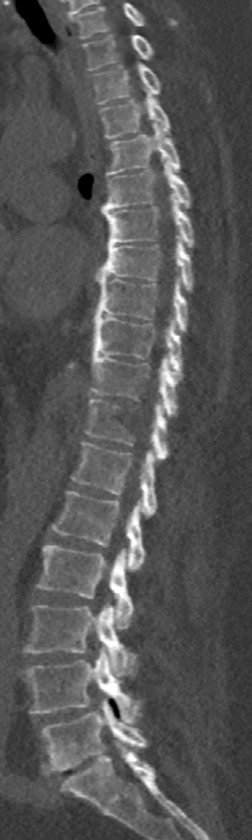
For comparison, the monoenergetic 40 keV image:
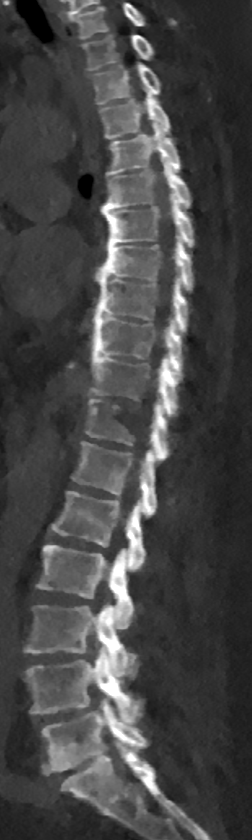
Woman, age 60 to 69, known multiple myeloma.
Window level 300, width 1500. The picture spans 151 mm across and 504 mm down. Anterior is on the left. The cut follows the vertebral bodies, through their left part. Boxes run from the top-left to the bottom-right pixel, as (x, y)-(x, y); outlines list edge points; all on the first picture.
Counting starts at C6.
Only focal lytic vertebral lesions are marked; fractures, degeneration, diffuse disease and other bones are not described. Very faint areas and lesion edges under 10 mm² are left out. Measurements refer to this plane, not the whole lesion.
Top picture: sagittal reconstruction of a spine CT, standard (polyenergetic) image; unenhanced low-dose dual-energy scan.
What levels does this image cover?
Levels shown: C6 to L5.
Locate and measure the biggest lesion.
Focal osteolytic lesion, 2.3 x 1.5 cm, outline (120, 406) (135, 406) (137, 408) (141, 407) (149, 409) (150, 413) (145, 413) (141, 416) (137, 416) (133, 422) (133, 429) (130, 431) (128, 428) (113, 417) (114, 415) (119, 413) (117, 410) (121, 409); mean about 30 HU.
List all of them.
Focal osteolytic lesion, 1.0 x 0.6 cm, at (90, 46)-(106, 56); mean about 70 HU.
Focal osteolytic lesion, 0.5 x 0.3 cm, at (121, 285)-(125, 292).
Focal osteolytic lesion, 2.3 x 1.5 cm, outline (120, 406) (135, 406) (137, 408) (141, 407) (149, 409) (150, 413) (145, 413) (141, 416) (137, 416) (133, 422) (133, 429) (130, 431) (128, 428) (113, 417) (114, 415) (119, 413) (117, 410) (121, 409); mean about 30 HU.
Focal osteolytic lesion, 0.7 x 0.5 cm, at (75, 733)-(84, 742).